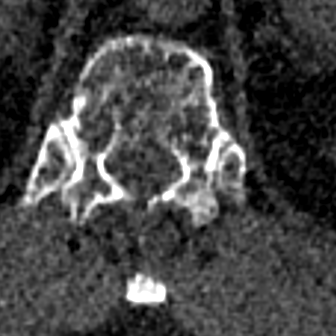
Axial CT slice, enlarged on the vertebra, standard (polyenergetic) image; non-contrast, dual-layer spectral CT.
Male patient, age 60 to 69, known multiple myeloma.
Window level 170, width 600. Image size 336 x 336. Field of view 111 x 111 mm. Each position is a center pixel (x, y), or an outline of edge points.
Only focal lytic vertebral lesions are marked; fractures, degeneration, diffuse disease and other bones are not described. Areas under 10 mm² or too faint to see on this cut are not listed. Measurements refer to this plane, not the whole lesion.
The slice lies in the thoracic spine.
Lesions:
Lytic lesion, 2.6 x 1.1 cm, at center (97, 111). Lytic lesion, 2.2 x 0.9 cm, at center (154, 61). 0.5 x 0.2 cm lytic lesion, at center (127, 118). 1.7 x 1.3 cm lytic lesion, outline (190, 109) (199, 110) (200, 121) (206, 125) (206, 130) (200, 140) (208, 151) (204, 158) (196, 158) (189, 153) (186, 147) (192, 139) (189, 134) (184, 132) (178, 137) (169, 136) (172, 121) (178, 118) (181, 123) (184, 123).
Summary: four lytic lesions. The largest measures 2.6 x 1.1 cm.